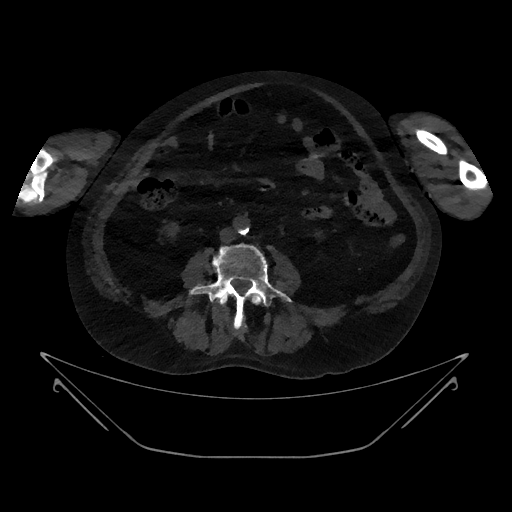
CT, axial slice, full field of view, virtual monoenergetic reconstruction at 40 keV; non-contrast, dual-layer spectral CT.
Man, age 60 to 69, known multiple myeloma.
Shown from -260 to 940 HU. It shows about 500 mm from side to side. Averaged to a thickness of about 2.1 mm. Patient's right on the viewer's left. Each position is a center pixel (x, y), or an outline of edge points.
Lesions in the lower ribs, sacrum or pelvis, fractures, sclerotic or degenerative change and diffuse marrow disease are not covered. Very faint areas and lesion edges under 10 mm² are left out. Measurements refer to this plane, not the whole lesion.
The slice lies in the lumbar spine.
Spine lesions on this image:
No lytic lesion is recorded on this cut.